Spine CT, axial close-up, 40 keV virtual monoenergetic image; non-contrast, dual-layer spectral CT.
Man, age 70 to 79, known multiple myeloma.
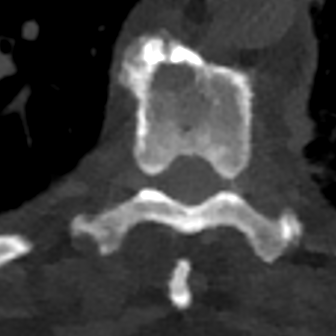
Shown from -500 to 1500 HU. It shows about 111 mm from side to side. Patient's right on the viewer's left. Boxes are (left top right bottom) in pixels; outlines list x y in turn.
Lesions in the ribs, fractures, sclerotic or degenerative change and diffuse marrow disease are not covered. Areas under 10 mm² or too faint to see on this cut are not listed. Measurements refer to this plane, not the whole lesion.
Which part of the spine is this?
Region: thoracic spine.
The slice cuts parts of T8 and T9.
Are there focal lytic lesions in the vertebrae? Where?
Lytic lesion, 15 by 9 mm, outline (181 64 185 64 194 73 195 77 191 83 182 86 177 91 163 86 158 89 151 87 154 74 161 67).